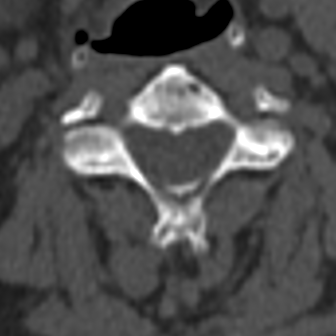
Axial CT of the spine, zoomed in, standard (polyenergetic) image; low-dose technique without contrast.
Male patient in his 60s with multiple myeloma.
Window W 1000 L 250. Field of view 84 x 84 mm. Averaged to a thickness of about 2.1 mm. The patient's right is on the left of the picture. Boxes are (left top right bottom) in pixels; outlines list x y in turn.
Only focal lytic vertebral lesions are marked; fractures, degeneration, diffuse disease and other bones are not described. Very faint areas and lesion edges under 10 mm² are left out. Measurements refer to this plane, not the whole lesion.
Cervical spine.
This is C4.
Lesions:
No lytic lesion was outlined on this cut.